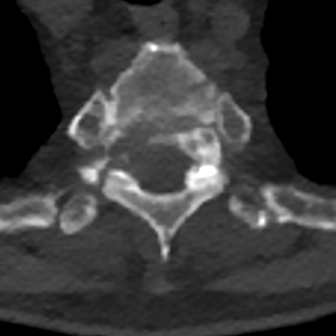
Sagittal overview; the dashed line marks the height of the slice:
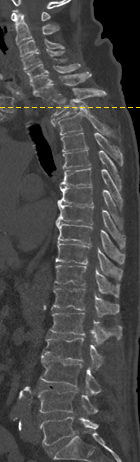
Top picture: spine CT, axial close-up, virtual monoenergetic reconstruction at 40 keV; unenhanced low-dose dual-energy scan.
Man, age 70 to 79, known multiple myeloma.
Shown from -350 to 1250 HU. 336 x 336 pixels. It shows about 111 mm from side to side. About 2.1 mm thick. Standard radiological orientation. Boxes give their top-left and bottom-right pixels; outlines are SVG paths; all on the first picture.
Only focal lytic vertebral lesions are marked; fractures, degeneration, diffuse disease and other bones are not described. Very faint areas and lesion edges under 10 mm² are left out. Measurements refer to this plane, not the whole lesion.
Levels in the slice: T1, T2 and T3.
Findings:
No focal lytic lesion is marked on this image.